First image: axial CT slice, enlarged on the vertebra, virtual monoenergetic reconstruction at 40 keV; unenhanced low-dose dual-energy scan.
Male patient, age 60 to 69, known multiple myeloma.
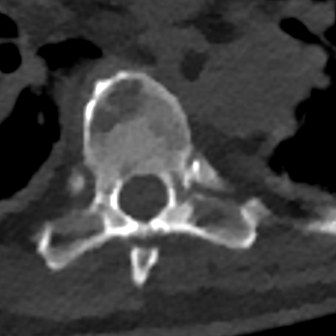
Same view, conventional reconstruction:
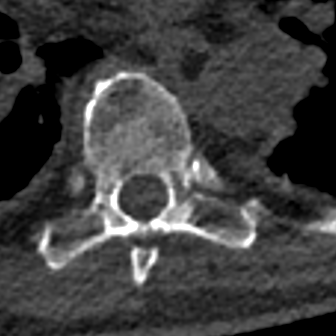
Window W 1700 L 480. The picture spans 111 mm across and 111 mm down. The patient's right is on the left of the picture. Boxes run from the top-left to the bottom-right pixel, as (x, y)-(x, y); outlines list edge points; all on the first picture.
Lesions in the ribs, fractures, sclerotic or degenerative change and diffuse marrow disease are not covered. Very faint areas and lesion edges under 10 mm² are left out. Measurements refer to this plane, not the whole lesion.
The slice lies in the thoracic spine.
Lesions:
| Finding | Size | Location |
|---|---|---|
| focal lytic lesion | 23 by 10 mm | outline (124, 79) (129, 82) (136, 80) (139, 83) (137, 97) (139, 107) (133, 113) (126, 114) (114, 123) (109, 131) (91, 132) (90, 128) (97, 109) (103, 107) (107, 112) (116, 112) (116, 107) (108, 104) (108, 95) |